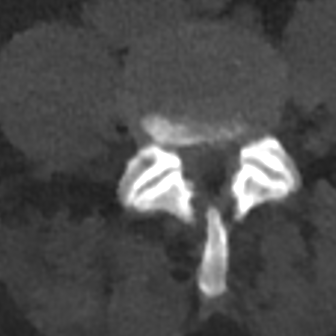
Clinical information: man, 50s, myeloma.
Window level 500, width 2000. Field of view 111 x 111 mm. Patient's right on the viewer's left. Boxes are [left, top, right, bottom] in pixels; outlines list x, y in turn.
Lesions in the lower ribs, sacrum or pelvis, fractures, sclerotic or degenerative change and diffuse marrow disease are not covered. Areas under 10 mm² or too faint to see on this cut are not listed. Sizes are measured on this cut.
Transverse CT image centered on the spine, 40 keV virtual monoenergetic image; low-dose technique without contrast.
Lumbar spine.
Levels in the slice: L4 and L5.
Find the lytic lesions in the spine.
No lytic lesion was outlined on this cut.